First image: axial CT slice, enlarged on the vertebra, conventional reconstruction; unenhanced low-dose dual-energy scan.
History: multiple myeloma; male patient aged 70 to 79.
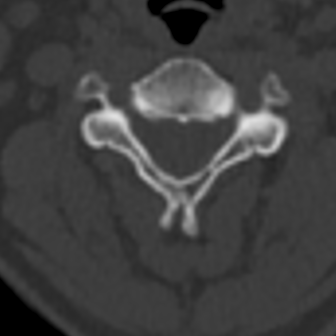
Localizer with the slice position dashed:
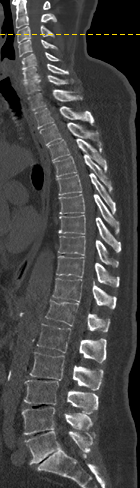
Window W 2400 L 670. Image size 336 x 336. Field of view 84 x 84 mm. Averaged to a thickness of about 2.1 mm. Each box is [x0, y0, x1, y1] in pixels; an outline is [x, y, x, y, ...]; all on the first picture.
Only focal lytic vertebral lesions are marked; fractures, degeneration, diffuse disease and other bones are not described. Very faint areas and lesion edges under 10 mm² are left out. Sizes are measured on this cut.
Level: C3.
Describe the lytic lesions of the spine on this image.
No lytic lesion was outlined on this cut.